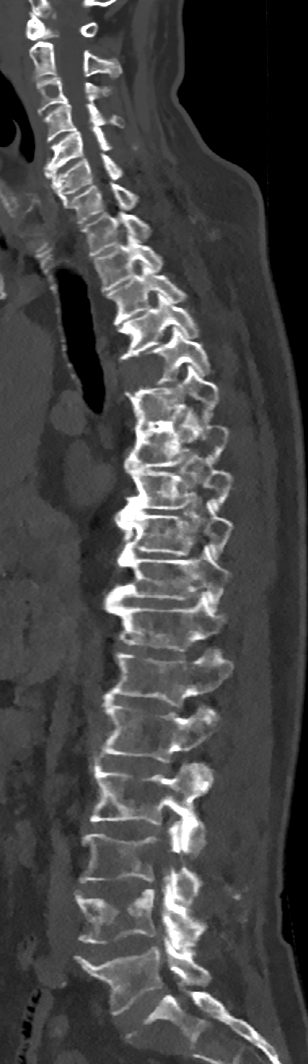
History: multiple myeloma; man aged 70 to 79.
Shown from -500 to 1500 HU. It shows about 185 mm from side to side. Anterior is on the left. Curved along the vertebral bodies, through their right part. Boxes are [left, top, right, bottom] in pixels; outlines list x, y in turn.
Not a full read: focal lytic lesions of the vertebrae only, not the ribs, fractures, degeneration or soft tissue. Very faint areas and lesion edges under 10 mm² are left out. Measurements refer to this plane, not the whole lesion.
Sagittal reconstruction of a spine CT, virtual monoenergetic reconstruction at 40 keV; non-contrast, dual-layer spectral CT.
Levels shown: C1 to L5.
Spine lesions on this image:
| Finding | Size | Location |
|---|---|---|
| focal osteolytic lesion | 10 mm | [44, 85, 58, 97] |
| focal osteolytic lesion | 14 mm | [113, 254, 126, 275] |
| focal osteolytic lesion | 28 mm | outline [150, 354, 157, 354, 165, 360, 161, 377, 156, 383, 127, 384, 126, 379, 129, 374, 124, 362, 129, 358, 139, 358] |
| focal osteolytic lesion | 10 mm | [140, 445, 152, 461] |
| focal osteolytic lesion | 11 mm | [160, 519, 177, 532] |
| focal osteolytic lesion | 11 mm | [139, 563, 155, 577] |
| focal osteolytic lesion | 12 mm | [165, 564, 182, 575] |
| focal osteolytic lesion | 6 mm | [153, 620, 162, 628] |
| focal osteolytic lesion | 8 mm | [173, 613, 178, 625] |
| focal osteolytic lesion | 6 mm | [144, 685, 151, 692] |
| focal osteolytic lesion | 8 mm | [191, 676, 204, 682] |
| focal osteolytic lesion | 18 mm | [142, 724, 160, 750] |
| focal osteolytic lesion | 11 mm | [99, 804, 116, 816] |
| focal osteolytic lesion | 9 mm | [106, 776, 119, 785] |
| focal osteolytic lesion | 27 mm | outline [130, 778, 136, 778, 140, 783, 145, 781, 153, 782, 158, 786, 165, 787, 168, 792, 161, 797, 158, 802, 141, 803, 139, 807, 137, 807, 133, 798, 124, 798, 124, 783] |
| focal osteolytic lesion | 22 mm | [93, 846, 120, 876] |
| focal osteolytic lesion | 14 mm | [135, 844, 152, 865] |
| focal osteolytic lesion | 8 mm | [87, 908, 98, 915] |
| focal osteolytic lesion | 22 mm | outline [121, 910, 127, 911, 128, 914, 134, 918, 134, 926, 130, 929, 123, 929, 114, 937, 107, 939, 102, 936, 103, 933, 101, 930, 101, 926, 112, 924] |
| focal osteolytic lesion | 11 mm | [131, 972, 145, 988] |